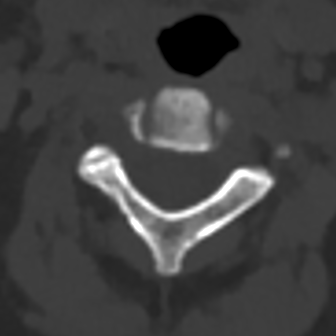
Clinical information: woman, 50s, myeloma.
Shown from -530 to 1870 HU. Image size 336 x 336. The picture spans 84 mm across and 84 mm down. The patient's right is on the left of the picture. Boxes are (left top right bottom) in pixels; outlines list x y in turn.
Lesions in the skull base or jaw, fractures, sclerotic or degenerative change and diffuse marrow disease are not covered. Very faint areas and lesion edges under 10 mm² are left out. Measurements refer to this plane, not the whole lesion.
Axial CT slice, enlarged on the vertebra, monoenergetic 40 keV image; non-contrast, dual-layer spectral CT.
The slice cuts parts of C2 and C3.
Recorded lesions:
No lytic lesion is recorded on this cut.